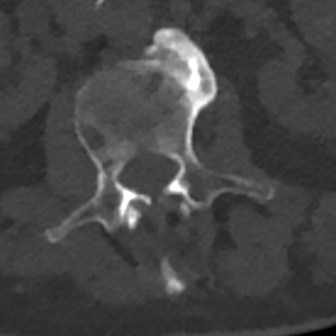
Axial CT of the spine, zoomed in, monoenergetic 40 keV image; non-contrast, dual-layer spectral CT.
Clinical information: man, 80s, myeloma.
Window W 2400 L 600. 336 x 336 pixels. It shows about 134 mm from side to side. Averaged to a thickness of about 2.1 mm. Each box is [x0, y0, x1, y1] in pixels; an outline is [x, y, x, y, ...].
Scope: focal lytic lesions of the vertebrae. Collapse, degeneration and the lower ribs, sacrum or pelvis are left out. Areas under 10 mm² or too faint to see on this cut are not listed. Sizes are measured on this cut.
Lumbar spine.
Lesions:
12 x 7 mm osteolytic lesion, at [80, 124, 104, 150]. 10 x 6 mm osteolytic lesion, at [144, 72, 162, 93].
Summary: two osteolytic lesions. The largest measures 12 x 7 mm.